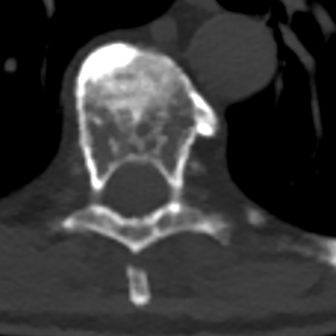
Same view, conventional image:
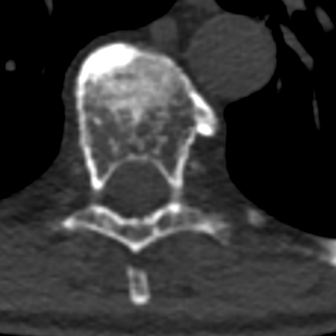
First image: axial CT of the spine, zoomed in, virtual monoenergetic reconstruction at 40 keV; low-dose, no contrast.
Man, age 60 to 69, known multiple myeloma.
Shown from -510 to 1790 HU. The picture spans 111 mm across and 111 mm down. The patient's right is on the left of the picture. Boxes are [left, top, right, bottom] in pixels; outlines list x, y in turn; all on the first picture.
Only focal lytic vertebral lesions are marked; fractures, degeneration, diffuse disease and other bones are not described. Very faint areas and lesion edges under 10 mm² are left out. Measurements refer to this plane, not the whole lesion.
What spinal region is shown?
Thoracic spine.
The slice cuts parts of T6 and T7.
Vertebra: [62, 44, 229, 253].
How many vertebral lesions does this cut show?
One focal osteolytic lesion.
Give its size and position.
27 mm focal osteolytic lesion, in 2 parts (size of the first), outline [176, 88, 181, 89, 185, 100, 189, 103, 188, 107, 181, 108, 179, 113, 192, 118, 193, 125, 182, 131, 173, 154, 176, 165, 169, 170, 162, 163, 162, 146, 168, 139, 162, 133, 162, 128, 154, 126, 144, 135, 136, 134, 135, 129, 142, 121, 151, 118, 160, 118, 165, 121, 168, 118, 168, 104] and [88, 109, 117, 172].